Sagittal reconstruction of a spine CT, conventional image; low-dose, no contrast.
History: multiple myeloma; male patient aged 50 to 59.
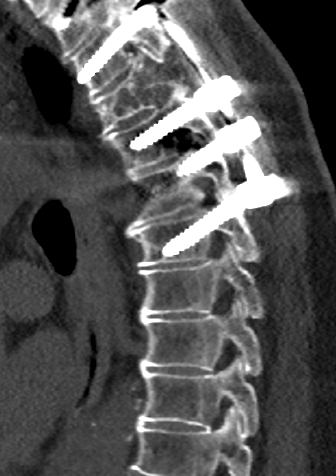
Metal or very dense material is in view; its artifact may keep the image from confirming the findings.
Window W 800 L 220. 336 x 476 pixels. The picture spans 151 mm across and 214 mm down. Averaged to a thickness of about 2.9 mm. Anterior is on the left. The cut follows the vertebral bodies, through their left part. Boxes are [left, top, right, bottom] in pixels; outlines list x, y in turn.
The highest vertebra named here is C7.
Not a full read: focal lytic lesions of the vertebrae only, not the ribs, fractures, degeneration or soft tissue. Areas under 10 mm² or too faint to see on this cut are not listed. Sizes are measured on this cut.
Vertebrae in view: C7 to T10.
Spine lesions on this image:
7 x 6 mm focal lytic lesion, at [64, 29, 77, 44]. Focal lytic lesion, 20 x 13 mm, outline [138, 78, 144, 84, 143, 87, 145, 89, 148, 88, 151, 92, 151, 96, 148, 99, 150, 102, 148, 104, 140, 103, 138, 107, 128, 105, 120, 115, 116, 114, 113, 109, 120, 97, 119, 91, 125, 88, 129, 94, 133, 96, 137, 90]. 12 x 4 mm focal lytic lesion, at [164, 335, 190, 343]. 8 x 4 mm focal lytic lesion, at [153, 442, 167, 455].
Summary: four focal lytic lesions. Largest: 20 x 13 mm.